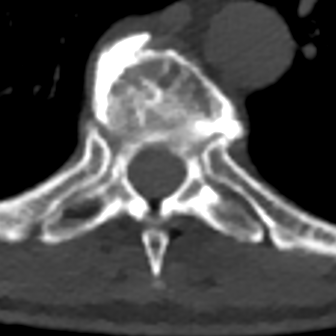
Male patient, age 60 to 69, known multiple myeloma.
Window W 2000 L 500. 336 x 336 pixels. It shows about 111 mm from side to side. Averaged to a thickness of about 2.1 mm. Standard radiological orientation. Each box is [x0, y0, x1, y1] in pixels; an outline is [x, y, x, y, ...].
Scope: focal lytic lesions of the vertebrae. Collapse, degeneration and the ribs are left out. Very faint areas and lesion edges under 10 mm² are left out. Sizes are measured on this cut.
Axial CT slice, enlarged on the vertebra, 40 keV virtual monoenergetic image; non-contrast, dual-layer spectral CT.
Thoracic spine.
Levels in the slice: T6 and T7.
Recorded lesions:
| Label | Size on this cut | Position |
|---|---|---|
| osteolytic lesion | 9 x 4 mm | [160, 65, 180, 87] |
| osteolytic lesion | 11 x 4 mm | [193, 83, 209, 113] |